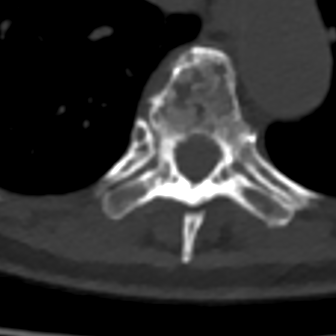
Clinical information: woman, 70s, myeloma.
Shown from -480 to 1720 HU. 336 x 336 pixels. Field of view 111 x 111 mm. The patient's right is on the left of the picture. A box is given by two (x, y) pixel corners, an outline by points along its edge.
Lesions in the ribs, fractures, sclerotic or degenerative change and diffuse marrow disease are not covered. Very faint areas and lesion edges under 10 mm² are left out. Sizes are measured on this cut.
Axial CT of the spine, zoomed in, monoenergetic 40 keV image; unenhanced low-dose dual-energy scan.
Region: thoracic spine.
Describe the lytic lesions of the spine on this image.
| Label | Size on this cut | Position |
|---|---|---|
| osteolytic lesion | 14 x 7 mm | outline (195, 69) (201, 72) (202, 80) (190, 87) (190, 95) (184, 102) (184, 106) (178, 106) (173, 85) (188, 83) |
| osteolytic lesion | 6 x 3 mm | (195, 104)-(204, 119) |